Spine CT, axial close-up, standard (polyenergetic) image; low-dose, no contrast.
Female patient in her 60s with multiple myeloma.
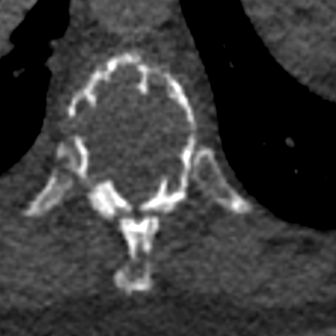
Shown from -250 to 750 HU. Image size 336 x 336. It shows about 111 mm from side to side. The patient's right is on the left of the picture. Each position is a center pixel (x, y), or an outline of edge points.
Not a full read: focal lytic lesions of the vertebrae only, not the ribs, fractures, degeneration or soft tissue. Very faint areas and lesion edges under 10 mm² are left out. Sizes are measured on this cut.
Region: thoracic spine.
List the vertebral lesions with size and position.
Focal lytic lesion, 8 mm, at center (138, 263). Focal lytic lesion, 42 mm, outline (128, 65) (139, 75) (134, 84) (138, 92) (146, 95) (151, 83) (162, 83) (167, 97) (184, 115) (189, 135) (178, 152) (181, 169) (173, 184) (167, 155) (159, 147) (121, 141) (91, 150) (75, 130) (81, 119) (76, 104) (85, 101) (94, 106) (96, 87).
Summary: two focal lytic lesions. Largest: 42 mm.